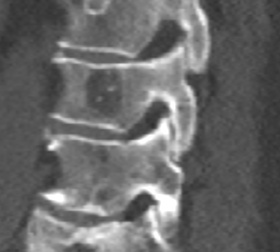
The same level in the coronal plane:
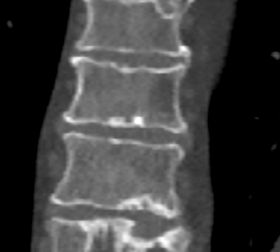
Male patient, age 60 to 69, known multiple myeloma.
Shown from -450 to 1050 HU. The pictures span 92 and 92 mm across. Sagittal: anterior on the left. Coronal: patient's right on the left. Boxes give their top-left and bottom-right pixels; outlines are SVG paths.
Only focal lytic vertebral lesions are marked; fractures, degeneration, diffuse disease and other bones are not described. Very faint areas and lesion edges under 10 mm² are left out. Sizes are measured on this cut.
Sagittal and coronal CT close-ups of one vertebra, conventional image; low-dose, no contrast.
Thoracic spine.
Centered on T9. Also in view: T8, T10 and T11.
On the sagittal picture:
| Finding | Size | Location |
|---|---|---|
| focal osteolytic lesion | 17 x 11 mm | x1=87 y1=69 x2=120 y2=117 |
| focal osteolytic lesion | partly shown | x1=66 y1=246 x2=90 y2=251 |
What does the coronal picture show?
| Finding | Size | Location |
|---|---|---|
| focal osteolytic lesion | 16 x 8 mm | x1=147 y1=73 x2=172 y2=118 |
| focal osteolytic lesion | partly shown | x1=93 y1=232 x2=113 y2=251 |
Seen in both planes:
Sagittal x1=87 y1=69 x2=120 y2=117 matches coronal x1=147 y1=73 x2=172 y2=118; AP 11 mm, transverse 8 mm, craniocaudal 16 mm.